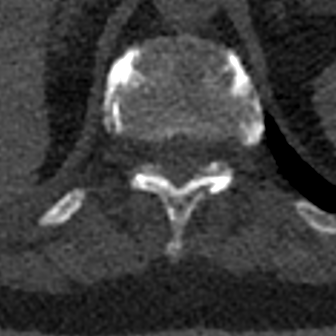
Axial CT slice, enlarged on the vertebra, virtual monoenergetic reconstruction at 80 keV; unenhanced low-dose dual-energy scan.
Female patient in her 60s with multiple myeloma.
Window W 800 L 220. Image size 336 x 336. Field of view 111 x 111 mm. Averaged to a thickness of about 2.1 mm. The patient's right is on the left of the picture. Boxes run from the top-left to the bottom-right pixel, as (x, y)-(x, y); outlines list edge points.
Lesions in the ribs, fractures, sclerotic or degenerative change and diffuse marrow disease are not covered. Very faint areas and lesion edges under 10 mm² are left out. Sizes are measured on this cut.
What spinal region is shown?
Region: thoracic spine.
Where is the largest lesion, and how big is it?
No focal lytic lesion is marked on this image.